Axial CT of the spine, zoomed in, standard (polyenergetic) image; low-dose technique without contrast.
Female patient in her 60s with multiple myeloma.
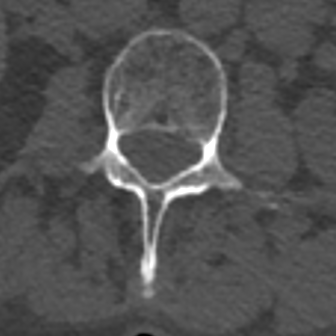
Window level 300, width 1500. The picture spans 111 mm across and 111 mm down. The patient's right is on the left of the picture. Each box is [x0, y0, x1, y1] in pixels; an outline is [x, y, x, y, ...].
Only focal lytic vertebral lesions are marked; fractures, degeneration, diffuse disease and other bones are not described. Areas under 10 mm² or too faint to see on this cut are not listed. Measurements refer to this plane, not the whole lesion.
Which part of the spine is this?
Region: lumbar spine.
Vertebra: [83, 29, 275, 296].
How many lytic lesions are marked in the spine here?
Two osteolytic lesions.
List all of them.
Osteolytic lesion, 0.9 x 0.5 cm, at [126, 64, 152, 81].
Osteolytic lesion, 0.5 x 0.4 cm, at [197, 55, 208, 69].